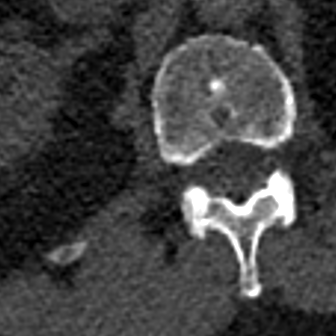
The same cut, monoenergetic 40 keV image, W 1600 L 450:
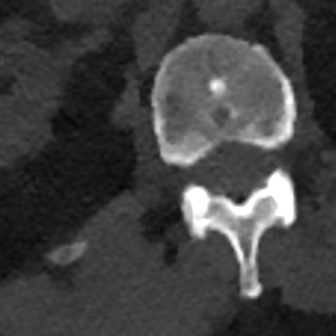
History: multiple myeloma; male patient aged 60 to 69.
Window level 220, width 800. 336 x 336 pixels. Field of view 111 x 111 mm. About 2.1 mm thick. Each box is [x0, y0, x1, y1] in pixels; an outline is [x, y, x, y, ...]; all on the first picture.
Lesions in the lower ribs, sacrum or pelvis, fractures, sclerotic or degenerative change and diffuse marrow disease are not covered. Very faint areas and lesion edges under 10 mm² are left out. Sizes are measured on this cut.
First image: transverse CT image centered on the spine, conventional image; non-contrast, dual-layer spectral CT.
Thoracic and lumbar spine.
Vertebra: [152, 35, 296, 236].
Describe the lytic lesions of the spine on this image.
No lytic lesion was outlined on this cut.